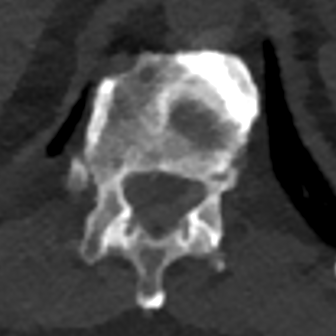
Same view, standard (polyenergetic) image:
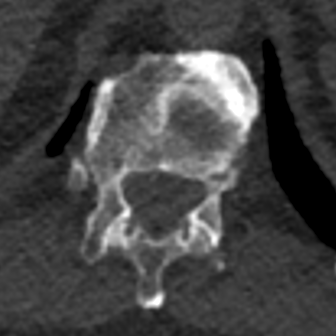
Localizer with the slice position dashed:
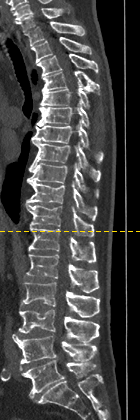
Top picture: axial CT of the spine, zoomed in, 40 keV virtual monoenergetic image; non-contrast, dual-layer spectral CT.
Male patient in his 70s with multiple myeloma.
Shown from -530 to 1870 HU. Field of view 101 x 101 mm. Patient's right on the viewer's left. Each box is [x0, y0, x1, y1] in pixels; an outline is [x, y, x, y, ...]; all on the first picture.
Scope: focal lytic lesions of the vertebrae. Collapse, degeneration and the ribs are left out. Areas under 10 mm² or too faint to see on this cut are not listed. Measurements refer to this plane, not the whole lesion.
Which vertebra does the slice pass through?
Levels in the slice: T11 and T12.
Vertebra: [78, 51, 259, 268].
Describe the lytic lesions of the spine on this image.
No lytic lesion is recorded on this cut.